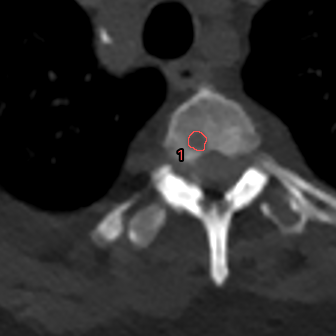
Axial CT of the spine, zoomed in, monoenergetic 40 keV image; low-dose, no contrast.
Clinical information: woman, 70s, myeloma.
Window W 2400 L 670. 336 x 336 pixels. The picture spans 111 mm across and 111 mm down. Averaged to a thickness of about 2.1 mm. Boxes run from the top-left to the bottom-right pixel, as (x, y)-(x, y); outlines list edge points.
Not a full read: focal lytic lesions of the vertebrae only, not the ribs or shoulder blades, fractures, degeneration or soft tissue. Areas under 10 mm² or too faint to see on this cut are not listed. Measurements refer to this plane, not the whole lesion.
The slice lies in the thoracic spine.
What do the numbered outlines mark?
1. 6 mm focal lytic lesion, at (189, 132)-(205, 149).